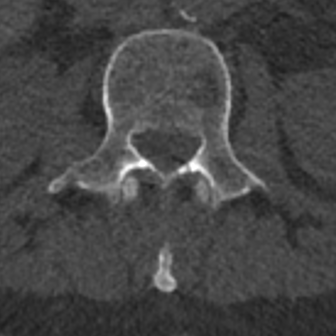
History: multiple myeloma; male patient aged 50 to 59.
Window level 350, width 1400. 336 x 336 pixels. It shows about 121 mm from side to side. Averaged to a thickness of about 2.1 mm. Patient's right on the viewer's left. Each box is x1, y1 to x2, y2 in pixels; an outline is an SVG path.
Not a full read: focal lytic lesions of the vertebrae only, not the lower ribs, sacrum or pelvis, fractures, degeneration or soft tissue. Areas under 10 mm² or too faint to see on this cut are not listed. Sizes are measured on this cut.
Axial CT slice, enlarged on the vertebra, conventional image; low-dose technique without contrast.
The slice lies in the lumbar spine.
Levels in the slice: L1 and L2.
Vertebra: x1=49 y1=29 x2=264 y2=205.
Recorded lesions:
5 x 3 mm osteolytic lesion, at x1=177 y1=40 x2=188 y2=49. Osteolytic lesion, 13 x 7 mm, at x1=199 y1=71 x2=222 y2=104; about -10 HU inside.
Summary: two osteolytic lesions. Largest: 13 x 7 mm.